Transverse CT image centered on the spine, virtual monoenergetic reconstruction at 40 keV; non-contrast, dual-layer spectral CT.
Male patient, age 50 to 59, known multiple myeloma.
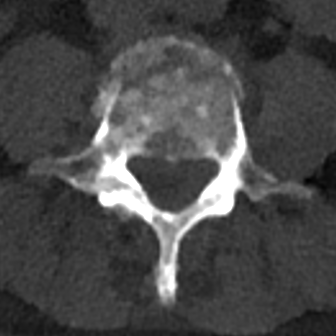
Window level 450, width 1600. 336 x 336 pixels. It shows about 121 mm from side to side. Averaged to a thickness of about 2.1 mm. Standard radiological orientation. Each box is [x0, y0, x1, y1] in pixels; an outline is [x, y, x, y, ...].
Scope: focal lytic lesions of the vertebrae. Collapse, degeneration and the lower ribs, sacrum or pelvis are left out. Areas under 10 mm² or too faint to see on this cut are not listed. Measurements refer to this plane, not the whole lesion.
Region: lumbar spine.
Vertebra: [29, 37, 310, 301].
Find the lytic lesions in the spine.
29 x 15 mm osteolytic lesion, in 2 parts (size of the first), outline [174, 45, 193, 50, 200, 57, 200, 63, 204, 64, 206, 69, 209, 67, 215, 69, 215, 76, 194, 83, 190, 80, 190, 71, 186, 65, 178, 67, 168, 65, 165, 72, 155, 73, 149, 79, 148, 87, 142, 91, 140, 81, 137, 86, 137, 71, 142, 65, 137, 61, 137, 54, 145, 55, 146, 66, 149, 67, 155, 54, 156, 61, 160, 63, 165, 58, 165, 49] and [111, 109, 129, 125]. Osteolytic lesion, 13 x 10 mm, at [144, 129, 179, 162].
Total: two osteolytic lesions. The largest measures 29 x 15 mm.